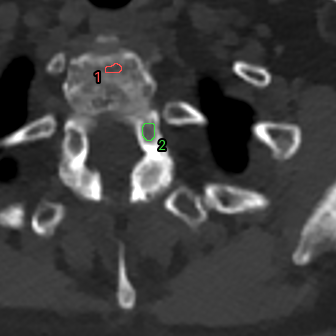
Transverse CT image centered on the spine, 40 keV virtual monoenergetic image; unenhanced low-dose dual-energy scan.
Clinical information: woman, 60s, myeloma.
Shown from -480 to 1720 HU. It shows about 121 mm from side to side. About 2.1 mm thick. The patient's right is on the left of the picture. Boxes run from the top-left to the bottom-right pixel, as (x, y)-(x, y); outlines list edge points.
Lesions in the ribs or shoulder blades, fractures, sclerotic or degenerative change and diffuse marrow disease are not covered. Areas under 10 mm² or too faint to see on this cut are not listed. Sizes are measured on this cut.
Region: thoracic spine.
The slice cuts parts of T1, T2 and T3.
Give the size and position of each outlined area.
1. Osteolytic lesion, 5 mm, at (106, 64)-(120, 71).
2. 6 mm osteolytic lesion, at (143, 124)-(153, 139).